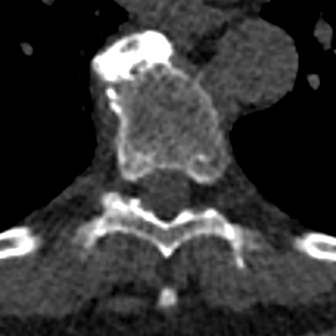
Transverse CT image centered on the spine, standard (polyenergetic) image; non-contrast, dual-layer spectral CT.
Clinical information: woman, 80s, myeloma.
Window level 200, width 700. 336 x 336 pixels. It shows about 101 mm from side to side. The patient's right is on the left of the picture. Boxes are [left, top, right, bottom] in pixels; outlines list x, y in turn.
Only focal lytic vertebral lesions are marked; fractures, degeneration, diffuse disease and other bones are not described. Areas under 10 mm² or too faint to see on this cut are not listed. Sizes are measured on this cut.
Thoracic spine.
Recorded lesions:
No lytic lesion is recorded on this cut.